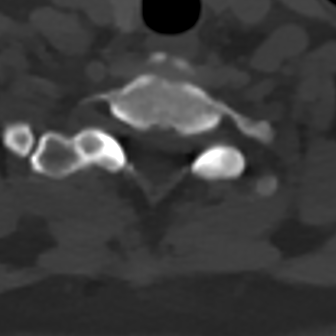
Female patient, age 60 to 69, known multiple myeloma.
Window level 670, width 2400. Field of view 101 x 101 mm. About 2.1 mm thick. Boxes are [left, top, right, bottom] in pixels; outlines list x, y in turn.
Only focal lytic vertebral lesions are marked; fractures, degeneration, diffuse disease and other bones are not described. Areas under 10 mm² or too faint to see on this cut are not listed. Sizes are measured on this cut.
Spine CT, axial close-up, virtual monoenergetic reconstruction at 40 keV; low-dose technique without contrast.
The slice lies in the cervical and thoracic spine.
Findings:
No focal lytic lesion is marked on this image.